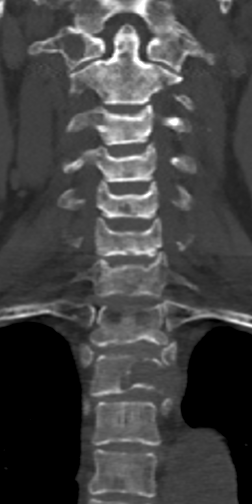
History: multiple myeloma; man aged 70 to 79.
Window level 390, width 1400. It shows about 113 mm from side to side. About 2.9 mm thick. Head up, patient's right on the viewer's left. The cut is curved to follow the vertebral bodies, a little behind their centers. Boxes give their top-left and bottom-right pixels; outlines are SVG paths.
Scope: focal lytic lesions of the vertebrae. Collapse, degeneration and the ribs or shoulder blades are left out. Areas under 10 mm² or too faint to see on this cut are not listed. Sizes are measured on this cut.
Coronal CT reformat of the spine, conventional image; low-dose technique without contrast.
Levels shown: C1 to T4.
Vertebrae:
C1: x1=29 y1=23 x2=210 y2=69; C2: x1=70 y1=24 x2=193 y2=109; C3: x1=66 y1=105 x2=189 y2=144; C4: x1=64 y1=144 x2=195 y2=181; C5: x1=58 y1=180 x2=192 y2=219; C6: x1=70 y1=219 x2=190 y2=256; C7: x1=77 y1=252 x2=194 y2=297; T1: x1=90 y1=304 x2=167 y2=346; T2: x1=90 y1=355 x2=161 y2=395; T3: x1=92 y1=402 x2=160 y2=445; T4: x1=88 y1=450 x2=156 y2=496
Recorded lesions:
- Focal lytic lesion, 13 mm, at x1=56 y1=35 x2=82 y2=57; mean about 60 HU.
- Focal lytic lesion, 8 mm, at x1=105 y1=309 x2=121 y2=322.
- Focal lytic lesion, 6 mm, at x1=136 y1=311 x2=149 y2=322.
- Focal lytic lesion, 19 mm, at x1=120 y1=361 x2=157 y2=389; mean about 80 HU.